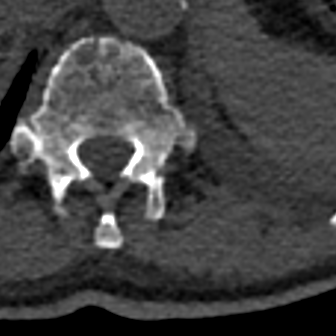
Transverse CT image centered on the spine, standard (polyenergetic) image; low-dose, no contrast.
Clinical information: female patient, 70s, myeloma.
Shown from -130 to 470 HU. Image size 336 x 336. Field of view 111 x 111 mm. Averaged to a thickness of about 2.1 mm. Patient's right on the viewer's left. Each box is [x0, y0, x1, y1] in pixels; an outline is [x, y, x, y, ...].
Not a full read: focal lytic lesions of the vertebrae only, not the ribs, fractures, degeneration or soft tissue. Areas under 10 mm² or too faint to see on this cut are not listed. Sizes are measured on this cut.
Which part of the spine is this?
The slice lies in the thoracic spine.
Vertebra: [31, 38, 184, 217].
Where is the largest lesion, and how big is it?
Focal lytic lesion, 13 by 5 mm, at [126, 97, 163, 114].
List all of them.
- Focal lytic lesion, 9 by 6 mm, seen as 2 separate areas, of which the first was measured, [76, 42, 98, 64] and [106, 47, 118, 61].
- Focal lytic lesion, 8 by 4 mm, at [97, 77, 118, 92].
- Focal lytic lesion, 13 by 5 mm, at [126, 97, 163, 114].